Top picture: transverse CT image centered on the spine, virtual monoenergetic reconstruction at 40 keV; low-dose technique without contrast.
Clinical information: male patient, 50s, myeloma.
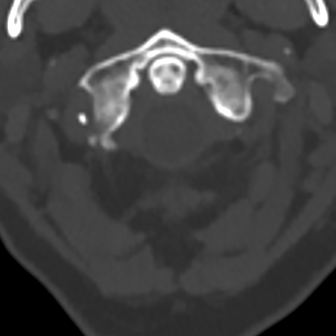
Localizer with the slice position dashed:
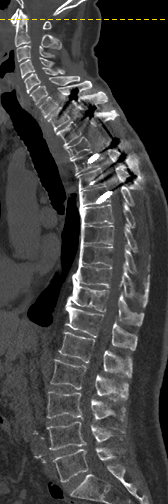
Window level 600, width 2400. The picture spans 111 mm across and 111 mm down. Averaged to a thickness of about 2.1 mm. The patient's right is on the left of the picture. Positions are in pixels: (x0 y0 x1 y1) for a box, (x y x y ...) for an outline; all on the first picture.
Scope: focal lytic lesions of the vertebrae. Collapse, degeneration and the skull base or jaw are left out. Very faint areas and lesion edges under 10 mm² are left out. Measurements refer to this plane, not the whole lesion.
Levels in the slice: C1 and C2.
Vertebra: (79 30 291 147).
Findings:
No lytic lesion is recorded on this cut.